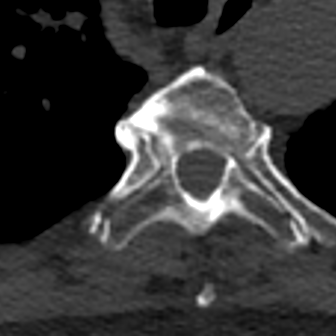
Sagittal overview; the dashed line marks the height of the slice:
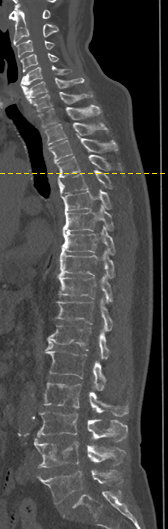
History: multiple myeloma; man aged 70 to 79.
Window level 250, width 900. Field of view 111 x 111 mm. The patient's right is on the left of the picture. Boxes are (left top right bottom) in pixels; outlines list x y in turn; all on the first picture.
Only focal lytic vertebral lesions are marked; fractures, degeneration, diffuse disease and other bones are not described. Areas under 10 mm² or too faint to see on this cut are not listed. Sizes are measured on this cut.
First image: spine CT, axial close-up, 80 keV virtual monoenergetic image; unenhanced low-dose dual-energy scan.
Levels in the slice: T4 and T5.
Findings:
10 x 7 mm focal osteolytic lesion, at (205 88 233 110).